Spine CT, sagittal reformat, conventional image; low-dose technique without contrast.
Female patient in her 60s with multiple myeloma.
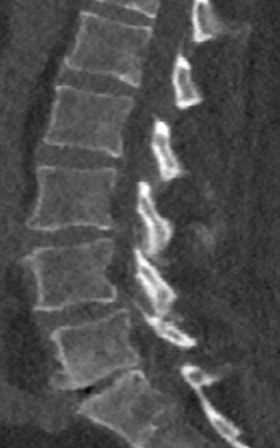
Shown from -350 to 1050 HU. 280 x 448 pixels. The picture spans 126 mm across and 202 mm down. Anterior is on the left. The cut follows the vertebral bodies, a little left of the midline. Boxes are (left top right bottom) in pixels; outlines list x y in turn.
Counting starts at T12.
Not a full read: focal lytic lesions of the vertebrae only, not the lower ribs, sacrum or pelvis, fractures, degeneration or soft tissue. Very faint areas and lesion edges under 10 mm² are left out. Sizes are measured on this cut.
Vertebrae in view: T12 to L5.
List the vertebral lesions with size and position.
7 x 3 mm osteolytic lesion, at (103 38 118 44). 9 x 7 mm osteolytic lesion, at (62 90 76 108).
Total: two osteolytic lesions. The largest measures 9 x 7 mm.